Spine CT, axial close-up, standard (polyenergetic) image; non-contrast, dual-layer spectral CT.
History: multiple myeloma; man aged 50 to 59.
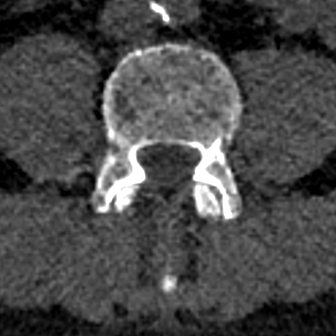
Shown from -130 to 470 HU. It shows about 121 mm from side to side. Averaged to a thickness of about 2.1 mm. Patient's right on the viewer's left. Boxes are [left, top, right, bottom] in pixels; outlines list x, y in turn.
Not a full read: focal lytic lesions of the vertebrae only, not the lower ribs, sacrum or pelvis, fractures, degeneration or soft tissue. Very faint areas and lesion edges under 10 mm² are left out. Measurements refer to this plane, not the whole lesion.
The slice lies in the lumbar spine.
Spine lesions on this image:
12 by 6 mm lytic lesion, outline [118, 92, 124, 97, 127, 107, 135, 111, 137, 117, 133, 121, 123, 119, 117, 113, 115, 96].
Summary: one lytic lesion.